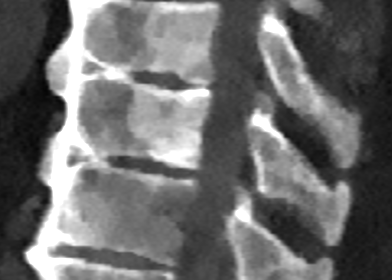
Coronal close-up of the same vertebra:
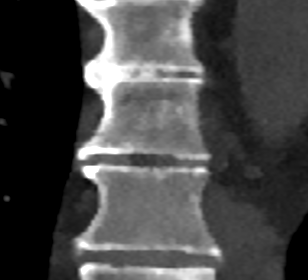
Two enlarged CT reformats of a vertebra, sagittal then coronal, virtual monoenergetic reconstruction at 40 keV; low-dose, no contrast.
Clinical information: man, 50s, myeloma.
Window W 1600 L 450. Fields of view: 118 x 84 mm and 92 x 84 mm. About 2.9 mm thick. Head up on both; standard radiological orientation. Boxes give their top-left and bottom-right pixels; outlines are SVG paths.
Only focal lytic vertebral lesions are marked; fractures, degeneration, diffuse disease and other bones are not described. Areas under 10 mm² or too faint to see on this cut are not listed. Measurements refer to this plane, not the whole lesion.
Region: thoracic spine.
Centered on T9. Also in view: T7, T8, T10 and T11.
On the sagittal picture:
Osteolytic lesion, 12 by 7 mm, outline M125 90L133 92L127 105L121 109L126 116V122L104 120L102 117L108 109L106 103L113 105L115 98Z.
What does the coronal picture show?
Osteolytic lesion, 19 by 10 mm, outline M145 88L173 90L182 96L178 103L170 99L156 100V120L148 121L145 119L150 111L147 105L120 102L126 93Z.
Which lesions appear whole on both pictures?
The lesion at x1=102 y1=90 x2=133 y2=123 (sagittal) is the one at x1=120 y1=88 x2=182 y2=121 (coronal): 9 mm front to back, 19 mm side to side, 10 mm tall.